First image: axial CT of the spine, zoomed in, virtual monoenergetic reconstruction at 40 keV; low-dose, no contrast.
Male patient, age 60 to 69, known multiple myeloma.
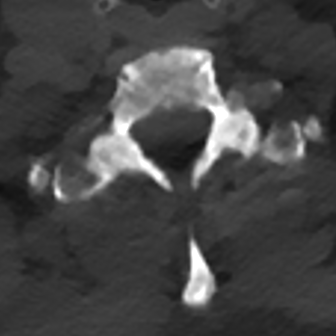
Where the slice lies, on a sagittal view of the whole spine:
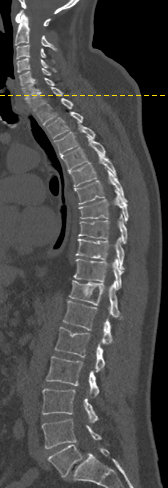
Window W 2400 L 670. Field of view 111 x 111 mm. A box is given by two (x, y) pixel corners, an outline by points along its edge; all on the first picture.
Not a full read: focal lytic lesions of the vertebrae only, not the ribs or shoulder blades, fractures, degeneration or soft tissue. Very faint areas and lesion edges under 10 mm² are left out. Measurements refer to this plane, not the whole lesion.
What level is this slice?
The slice cuts parts of C6, C7 and T1.
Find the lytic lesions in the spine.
No lytic lesion was outlined on this cut.